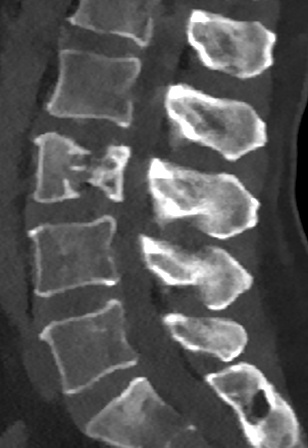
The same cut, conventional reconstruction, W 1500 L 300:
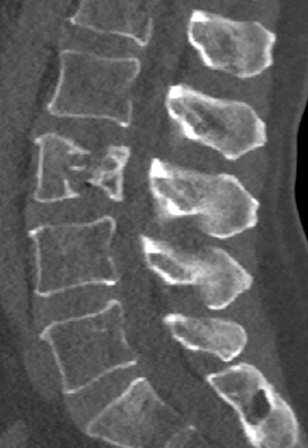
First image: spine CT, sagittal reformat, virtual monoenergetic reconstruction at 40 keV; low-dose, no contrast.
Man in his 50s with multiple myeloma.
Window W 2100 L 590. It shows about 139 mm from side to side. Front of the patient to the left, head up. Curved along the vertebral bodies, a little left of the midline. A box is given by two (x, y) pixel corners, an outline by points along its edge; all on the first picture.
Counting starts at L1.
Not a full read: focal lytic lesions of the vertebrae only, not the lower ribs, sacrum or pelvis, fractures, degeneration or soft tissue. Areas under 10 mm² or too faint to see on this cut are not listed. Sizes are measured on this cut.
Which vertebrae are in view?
Vertebrae in view: L1 to L5.
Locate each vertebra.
L1: (69, 0)-(274, 77); L2: (47, 50)-(265, 160); L3: (34, 132)-(259, 237); L4: (28, 216)-(252, 309); L5: (41, 299)-(246, 393)
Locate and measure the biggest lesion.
Osteolytic lesion, 21 x 11 mm, seen as 2 separate areas, of which the first was measured, (66, 171)-(105, 196) and (85, 153)-(103, 165).
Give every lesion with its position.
- Osteolytic lesion, 5 x 4 mm, at (136, 2)-(145, 11).
- Osteolytic lesion, 10 x 4 mm, at (202, 111)-(215, 127).
- Osteolytic lesion, 21 x 11 mm, seen as 2 separate areas, of which the first was measured, (66, 171)-(105, 196) and (85, 153)-(103, 165).
- Osteolytic lesion, 4 x 3 mm, at (106, 180)-(113, 188).